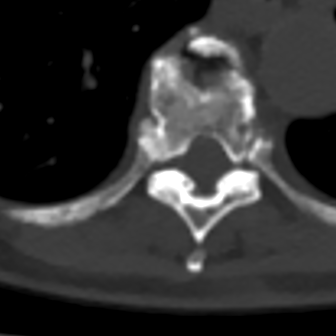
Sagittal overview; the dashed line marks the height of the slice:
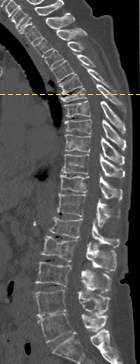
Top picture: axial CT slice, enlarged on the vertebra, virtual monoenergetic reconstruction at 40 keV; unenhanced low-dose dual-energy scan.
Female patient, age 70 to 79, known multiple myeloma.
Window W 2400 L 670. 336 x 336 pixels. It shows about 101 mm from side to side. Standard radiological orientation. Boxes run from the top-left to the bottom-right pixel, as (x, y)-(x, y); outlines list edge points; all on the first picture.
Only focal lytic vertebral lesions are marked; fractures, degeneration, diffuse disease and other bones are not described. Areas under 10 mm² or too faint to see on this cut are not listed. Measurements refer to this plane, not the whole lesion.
Levels in the slice: T5, T6 and T7.
The vertebra's cross-section is at (148, 57)-(258, 240).
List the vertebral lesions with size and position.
No focal lytic lesion is marked on this image.